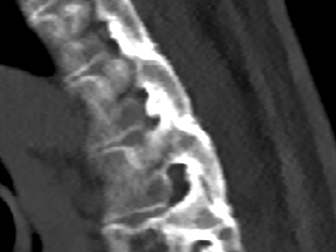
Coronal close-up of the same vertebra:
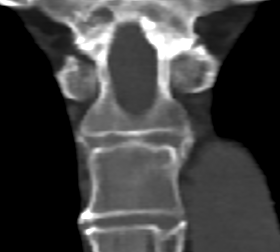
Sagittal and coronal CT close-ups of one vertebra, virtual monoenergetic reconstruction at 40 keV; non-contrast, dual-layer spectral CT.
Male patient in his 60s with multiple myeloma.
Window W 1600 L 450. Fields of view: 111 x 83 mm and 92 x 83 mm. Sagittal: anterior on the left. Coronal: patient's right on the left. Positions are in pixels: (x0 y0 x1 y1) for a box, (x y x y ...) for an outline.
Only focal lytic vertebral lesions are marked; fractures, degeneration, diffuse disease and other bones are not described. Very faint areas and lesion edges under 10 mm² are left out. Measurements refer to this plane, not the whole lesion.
Thoracic spine.
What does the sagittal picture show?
- Lytic lesion, 10 x 7 mm, at (118 103 143 128).
- Lytic lesion, 7 x 5 mm, at (146 179 162 198).
- Lytic lesion, partly visible, at (128 229 168 251).
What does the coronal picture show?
Lytic lesion, 7 x 5 mm, at (168 104 184 125).
Lytic lesion, partly visible, at (164 240 174 251).
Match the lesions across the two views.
Sagittal (118 103 143 128) matches coronal (168 104 184 125); AP 8 mm, transverse 5 mm, craniocaudal 8 mm.